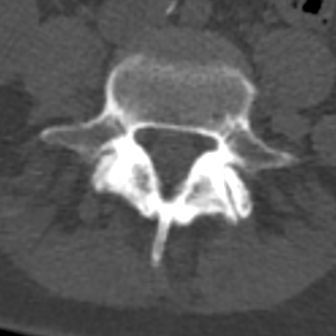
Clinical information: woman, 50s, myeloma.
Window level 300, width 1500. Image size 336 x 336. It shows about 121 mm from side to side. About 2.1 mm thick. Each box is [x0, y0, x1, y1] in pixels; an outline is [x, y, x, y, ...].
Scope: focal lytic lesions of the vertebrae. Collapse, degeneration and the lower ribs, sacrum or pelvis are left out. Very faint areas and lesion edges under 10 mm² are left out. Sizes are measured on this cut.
Axial CT of the spine, zoomed in, standard (polyenergetic) image; non-contrast, dual-layer spectral CT.
The slice lies in the lumbar spine.
This is L5.
Vertebra: [42, 55, 295, 263].
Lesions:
No lytic lesion is recorded on this cut.